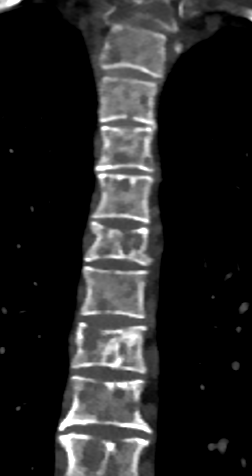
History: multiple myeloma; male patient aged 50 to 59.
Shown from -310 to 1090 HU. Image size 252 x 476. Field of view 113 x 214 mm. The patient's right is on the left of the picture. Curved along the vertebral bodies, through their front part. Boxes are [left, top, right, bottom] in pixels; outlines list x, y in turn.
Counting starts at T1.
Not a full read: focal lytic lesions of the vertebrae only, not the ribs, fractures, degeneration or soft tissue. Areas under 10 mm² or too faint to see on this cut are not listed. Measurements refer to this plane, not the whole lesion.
Coronal CT reformat of the spine, virtual monoenergetic reconstruction at 40 keV; low-dose, no contrast.
The image shows T1 to T10.
Findings:
Focal osteolytic lesion, partly shown, in 4 parts, outline [79, 0, 125, 0, 136, 6, 160, 0, 171, 4, 175, 13, 169, 23, 149, 12, 136, 9, 128, 11, 126, 16, 110, 18, 109, 16, 116, 10, 116, 1, 112, 5, 101, 7, 97, 10, 102, 12, 99, 17, 109, 26, 105, 39, 111, 37, 112, 44, 106, 41, 99, 57, 94, 58, 90, 52, 94, 46, 92, 32, 82, 30, 79, 26, 79, 18, 86, 15, 91, 7, 86, 1], [164, 39, 178, 72], [136, 19, 169, 34] and [110, 52, 119, 61]. Focal osteolytic lesion, 8 mm, at [104, 83, 119, 93]. Focal osteolytic lesion, 11 mm, in 2 parts (size of the first), [113, 153, 136, 163] and [112, 136, 130, 147]. Focal osteolytic lesion, 6 mm, at [116, 180, 128, 190]. 8 mm focal osteolytic lesion, at [95, 247, 111, 254]. 11 mm focal osteolytic lesion, at [120, 233, 141, 253]. Focal osteolytic lesion, 6 mm, at [96, 299, 109, 310]. 15 mm focal osteolytic lesion, in 2 parts (size of the first), outline [88, 326, 96, 327, 100, 335, 111, 336, 109, 338, 100, 338, 96, 340, 95, 348, 91, 351, 91, 353, 95, 355, 90, 359, 88, 359, 88, 351, 83, 346, 83, 331] and [119, 343, 126, 354]. Focal osteolytic lesion, 13 mm, in 3 parts (size of the first), [79, 383, 104, 401], [125, 401, 135, 412] and [114, 390, 124, 398]. 16 mm focal osteolytic lesion, in 2 parts (size of the first), [81, 440, 104, 473] and [105, 456, 119, 475].
In all, ten focal osteolytic lesions on this image.